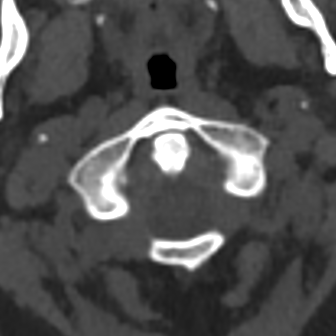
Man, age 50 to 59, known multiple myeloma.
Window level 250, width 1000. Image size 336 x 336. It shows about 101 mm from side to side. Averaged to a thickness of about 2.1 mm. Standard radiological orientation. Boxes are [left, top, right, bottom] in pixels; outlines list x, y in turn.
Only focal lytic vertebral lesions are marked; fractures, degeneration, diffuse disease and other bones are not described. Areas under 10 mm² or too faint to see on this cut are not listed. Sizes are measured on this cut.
Axial CT of the spine, zoomed in, standard (polyenergetic) image; low-dose, no contrast.
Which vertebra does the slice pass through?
The slice cuts parts of C1 and C2.
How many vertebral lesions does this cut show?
No lytic lesion was outlined on this cut.